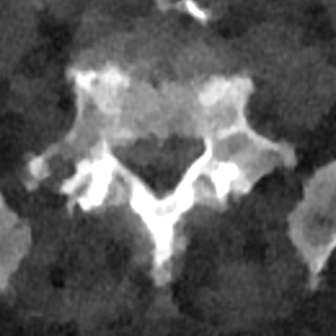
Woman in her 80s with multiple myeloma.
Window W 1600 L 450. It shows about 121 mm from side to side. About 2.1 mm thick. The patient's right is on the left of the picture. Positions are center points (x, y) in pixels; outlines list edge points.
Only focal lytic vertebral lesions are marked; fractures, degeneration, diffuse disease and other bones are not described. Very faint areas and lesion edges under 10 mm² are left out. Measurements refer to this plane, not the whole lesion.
Axial CT of the spine, zoomed in, monoenergetic 40 keV image; unenhanced low-dose dual-energy scan.
Region: lumbar spine.
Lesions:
| Label | Size on this cut | Position |
|---|---|---|
| focal lytic lesion | 12 by 10 mm | center (60, 168) |